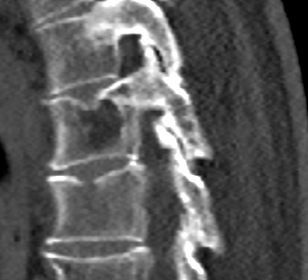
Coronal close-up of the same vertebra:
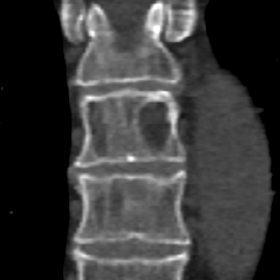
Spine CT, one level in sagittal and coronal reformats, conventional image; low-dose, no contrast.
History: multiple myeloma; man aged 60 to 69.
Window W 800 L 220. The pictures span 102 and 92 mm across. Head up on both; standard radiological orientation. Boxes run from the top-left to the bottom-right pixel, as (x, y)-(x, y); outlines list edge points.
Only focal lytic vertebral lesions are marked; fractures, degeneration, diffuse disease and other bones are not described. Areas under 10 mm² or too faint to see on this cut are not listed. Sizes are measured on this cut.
The pictures show the thoracic spine.
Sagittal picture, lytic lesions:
- Focal lytic lesion, 18 mm, outline (103, 100) (110, 100) (117, 108) (123, 124) (119, 135) (112, 143) (102, 149) (88, 149) (81, 141) (88, 132) (88, 128) (80, 124) (79, 113) (84, 110) (95, 110).
- Focal lytic lesion, 6 mm, at (111, 85)-(129, 93).
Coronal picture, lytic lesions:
- Focal lytic lesion, 8 mm, at (150, 52)-(170, 72).
- Focal lytic lesion, 18 mm, outline (90, 102) (96, 103) (100, 121) (105, 125) (105, 153) (102, 155) (95, 151) (95, 139) (89, 124).
- Focal lytic lesion, 16 mm, outline (152, 102) (167, 104) (165, 112) (167, 135) (164, 146) (160, 150) (148, 146) (139, 127) (139, 110).
- Focal lytic lesion, 9 mm, seen as 2 separate areas, of which the first was measured, outline (114, 188) (118, 189) (123, 196) (117, 215) (112, 215) (109, 208) (109, 195) and (95, 195)-(105, 215).
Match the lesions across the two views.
The lesion at (79, 100)-(123, 149) (sagittal) is the one at (139, 102)-(167, 150) (coronal): 15 mm front to back, 9 mm side to side, 16 mm tall.